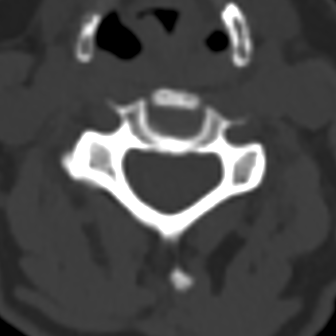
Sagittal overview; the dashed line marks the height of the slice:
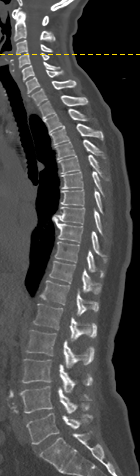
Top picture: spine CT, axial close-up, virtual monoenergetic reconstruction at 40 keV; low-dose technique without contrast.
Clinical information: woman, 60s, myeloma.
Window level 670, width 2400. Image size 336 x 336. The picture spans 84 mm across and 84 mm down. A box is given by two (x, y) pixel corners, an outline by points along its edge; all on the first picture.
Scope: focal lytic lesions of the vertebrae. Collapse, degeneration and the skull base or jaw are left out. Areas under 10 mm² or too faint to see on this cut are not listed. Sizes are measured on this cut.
The slice cuts parts of C3 and C4.
Vertebra: (62, 101)-(264, 288).
Spine lesions on this image:
No lytic lesion is recorded on this cut.